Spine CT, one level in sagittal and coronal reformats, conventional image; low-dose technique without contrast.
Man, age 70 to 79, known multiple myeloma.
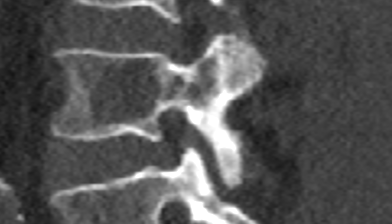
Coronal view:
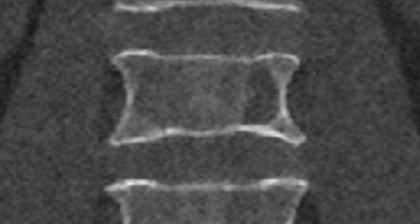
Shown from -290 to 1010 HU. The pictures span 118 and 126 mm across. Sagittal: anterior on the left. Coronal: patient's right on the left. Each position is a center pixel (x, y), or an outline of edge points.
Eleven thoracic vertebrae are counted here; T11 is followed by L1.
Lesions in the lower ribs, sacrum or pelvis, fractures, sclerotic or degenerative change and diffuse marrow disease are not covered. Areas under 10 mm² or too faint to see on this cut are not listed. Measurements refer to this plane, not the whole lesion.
The pictures show the lumbar spine.
The pictures are centered on L4. Also in view: L3 and L5.
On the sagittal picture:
- Osteolytic lesion, 25 mm, outline (130, 60) (149, 60) (153, 64) (151, 72) (160, 85) (160, 92) (150, 110) (142, 117) (126, 117) (110, 123) (93, 122) (90, 97) (103, 78) (103, 69) (110, 64) (119, 68).
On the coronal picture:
- Osteolytic lesion, 18 mm, at center (260, 93).
- Osteolytic lesion, 9 mm, at center (236, 208).
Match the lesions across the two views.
Sagittal center (125, 91) matches coronal center (260, 93); AP 21 mm, transverse 10 mm, craniocaudal 19 mm.